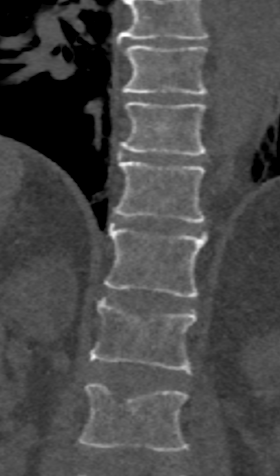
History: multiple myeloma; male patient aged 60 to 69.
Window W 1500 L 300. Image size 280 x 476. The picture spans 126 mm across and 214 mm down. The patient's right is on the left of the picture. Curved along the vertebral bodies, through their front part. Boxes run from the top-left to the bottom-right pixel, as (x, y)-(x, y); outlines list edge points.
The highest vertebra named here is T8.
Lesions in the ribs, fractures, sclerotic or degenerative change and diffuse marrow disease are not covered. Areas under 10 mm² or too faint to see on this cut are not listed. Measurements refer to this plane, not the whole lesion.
Spine CT, coronal reformat, conventional image; unenhanced low-dose dual-energy scan.
The image shows T8 to L2.
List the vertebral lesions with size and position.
Partly shown focal lytic lesion, at (138, 0)-(172, 27).
0.6 x 0.4 cm focal lytic lesion, at (170, 52)-(181, 61).
1.2 x 0.9 cm focal lytic lesion, at (176, 66)-(196, 89).
0.7 x 0.5 cm focal lytic lesion, at (176, 131)-(189, 143).
0.7 x 0.5 cm focal lytic lesion, at (182, 109)-(194, 120).
0.7 x 0.3 cm focal lytic lesion, at (171, 254)-(184, 261).
1.3 x 0.7 cm focal lytic lesion, at (100, 327)-(120, 349).